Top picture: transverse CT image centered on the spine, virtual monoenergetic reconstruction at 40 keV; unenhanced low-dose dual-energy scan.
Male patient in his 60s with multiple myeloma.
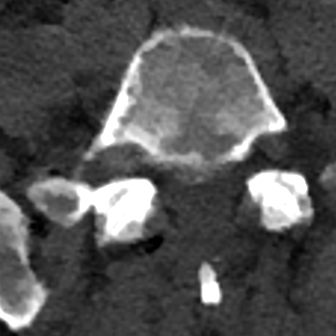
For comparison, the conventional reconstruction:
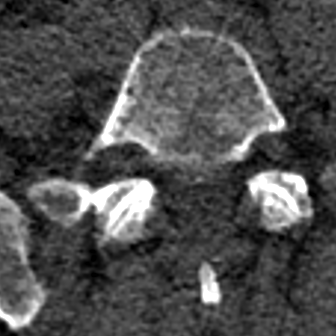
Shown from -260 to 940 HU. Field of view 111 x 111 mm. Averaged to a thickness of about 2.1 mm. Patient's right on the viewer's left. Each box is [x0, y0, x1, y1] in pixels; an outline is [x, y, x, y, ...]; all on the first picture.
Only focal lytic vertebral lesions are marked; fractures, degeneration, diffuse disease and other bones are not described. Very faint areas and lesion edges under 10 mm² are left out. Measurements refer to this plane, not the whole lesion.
Lumbar spine.
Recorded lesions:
Osteolytic lesion, 26 x 15 mm, in 2 parts (size of the first), outline [192, 112, 205, 125, 214, 126, 215, 134, 234, 134, 239, 139, 238, 142, 226, 151, 216, 152, 208, 160, 199, 151, 179, 154, 161, 148, 162, 140, 183, 135, 181, 124, 189, 121] and [202, 55, 221, 74].
Summary: one osteolytic lesion.